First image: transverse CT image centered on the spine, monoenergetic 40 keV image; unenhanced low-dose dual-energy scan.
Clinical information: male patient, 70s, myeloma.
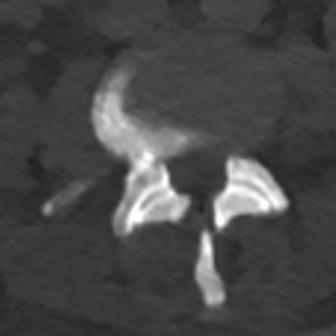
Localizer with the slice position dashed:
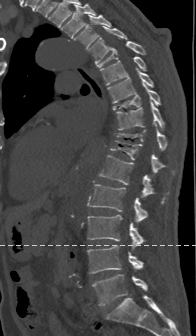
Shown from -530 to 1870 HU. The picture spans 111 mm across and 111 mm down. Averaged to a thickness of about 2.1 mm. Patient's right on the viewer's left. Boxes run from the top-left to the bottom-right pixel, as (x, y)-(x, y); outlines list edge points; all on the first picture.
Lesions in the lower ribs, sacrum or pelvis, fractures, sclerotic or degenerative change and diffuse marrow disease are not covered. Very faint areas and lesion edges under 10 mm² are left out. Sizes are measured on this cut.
The slice cuts parts of L3 and L4.
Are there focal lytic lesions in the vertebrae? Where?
No lytic lesion is recorded on this cut.